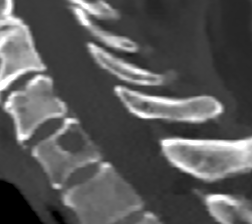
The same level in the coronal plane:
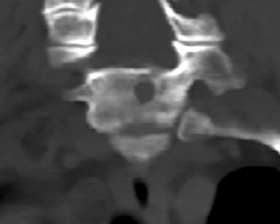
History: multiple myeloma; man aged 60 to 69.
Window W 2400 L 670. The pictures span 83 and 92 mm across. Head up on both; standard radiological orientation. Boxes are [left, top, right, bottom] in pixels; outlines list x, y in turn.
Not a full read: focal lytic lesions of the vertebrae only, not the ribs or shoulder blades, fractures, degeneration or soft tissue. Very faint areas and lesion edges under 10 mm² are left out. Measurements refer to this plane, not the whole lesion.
Spine CT, one level in sagittal and coronal reformats, virtual monoenergetic reconstruction at 40 keV; low-dose technique without contrast.
Region: cervical and thoracic spine.
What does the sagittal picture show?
Osteolytic lesion, 6 x 4 mm, at [53, 168, 64, 184].
Osteolytic lesion, 9 x 8 mm, at [58, 126, 84, 153].
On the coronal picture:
Osteolytic lesion, 9 x 7 mm, at [134, 76, 154, 103].
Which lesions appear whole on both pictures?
Sagittal [58, 126, 84, 153] matches coronal [134, 76, 154, 103].